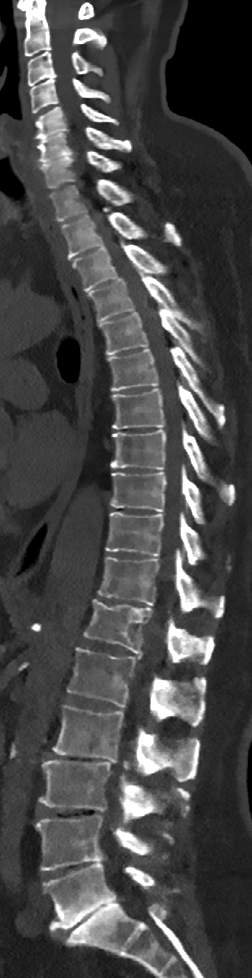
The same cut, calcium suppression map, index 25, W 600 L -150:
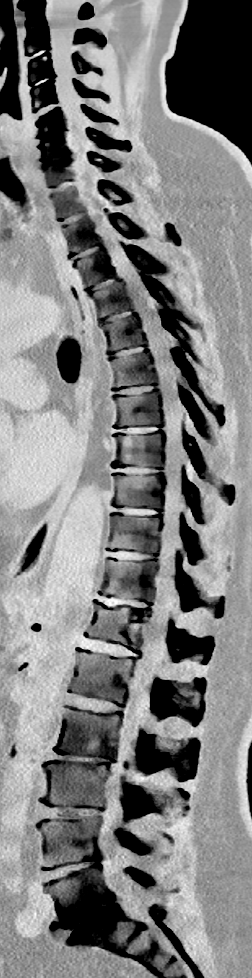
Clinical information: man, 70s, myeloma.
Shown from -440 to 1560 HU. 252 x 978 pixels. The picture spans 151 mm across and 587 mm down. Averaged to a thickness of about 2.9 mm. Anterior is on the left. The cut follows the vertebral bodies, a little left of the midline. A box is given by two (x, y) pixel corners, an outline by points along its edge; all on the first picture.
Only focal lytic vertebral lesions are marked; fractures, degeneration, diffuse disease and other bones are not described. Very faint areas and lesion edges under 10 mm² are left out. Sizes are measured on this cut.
Top picture: sagittal CT reformat of the spine, monoenergetic 40 keV image; low-dose, no contrast.
The image shows C1 to L5.
Lesions:
Focal lytic lesion, 6 x 5 mm, at (123, 438)-(131, 447).